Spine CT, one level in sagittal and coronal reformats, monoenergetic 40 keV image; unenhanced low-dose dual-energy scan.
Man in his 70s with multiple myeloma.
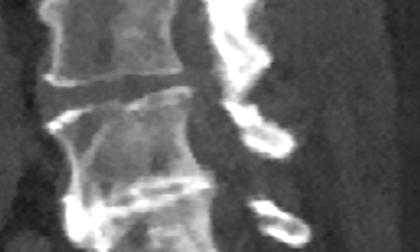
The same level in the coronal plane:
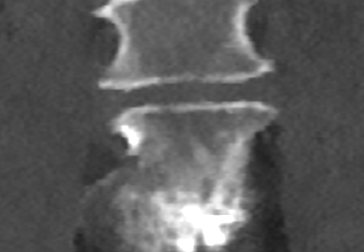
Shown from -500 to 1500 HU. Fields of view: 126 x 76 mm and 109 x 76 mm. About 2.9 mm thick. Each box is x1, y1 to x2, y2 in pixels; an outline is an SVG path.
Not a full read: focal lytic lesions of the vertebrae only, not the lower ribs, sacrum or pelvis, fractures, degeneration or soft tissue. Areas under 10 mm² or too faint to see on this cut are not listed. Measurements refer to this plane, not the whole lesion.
The pictures show the lumbar spine.
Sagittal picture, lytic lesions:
Focal osteolytic lesion, 10 x 5 mm, outline M108 34L113 37L110 60L106 65H102L96 63L94 57L98 52L99 39Z. 11 x 6 mm focal osteolytic lesion, outline M85 116L90 117L97 128L91 135L90 143L83 151H79L76 149V141L82 128L81 118Z. 12 x 6 mm focal osteolytic lesion, outline M155 137L169 144L166 156L168 173L154 172L151 169L149 154L156 143Z. Focal osteolytic lesion, 9 x 6 mm, outline M137 221H142L146 226V240L139 247H131L128 245V233Z.
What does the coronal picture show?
5 x 4 mm focal osteolytic lesion, at x1=128 y1=156 x2=140 y2=171. Focal osteolytic lesion, 21 x 13 mm, outline M164 112L177 116L190 112L201 114L212 128L211 146L197 142L187 126L183 136L189 153L181 154L180 145L166 135L167 125L159 119L148 118L149 114Z.
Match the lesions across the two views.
The lesion at x1=76 y1=116 x2=97 y2=151 (sagittal) is the one at x1=148 y1=112 x2=212 y2=154 (coronal): 6 mm front to back, 19 mm side to side, 13 mm tall.